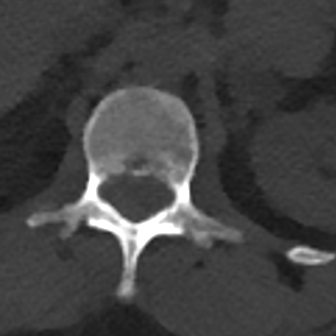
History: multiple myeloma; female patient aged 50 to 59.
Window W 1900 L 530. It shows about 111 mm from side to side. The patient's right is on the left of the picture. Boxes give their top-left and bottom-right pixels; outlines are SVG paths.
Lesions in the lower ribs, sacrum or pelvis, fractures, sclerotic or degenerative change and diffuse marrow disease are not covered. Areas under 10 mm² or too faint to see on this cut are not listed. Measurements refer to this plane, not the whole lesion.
Axial CT of the spine, zoomed in, monoenergetic 40 keV image; non-contrast, dual-layer spectral CT.
The slice lies in the lumbar spine.
Spine lesions on this image:
No lytic lesion is recorded on this cut.